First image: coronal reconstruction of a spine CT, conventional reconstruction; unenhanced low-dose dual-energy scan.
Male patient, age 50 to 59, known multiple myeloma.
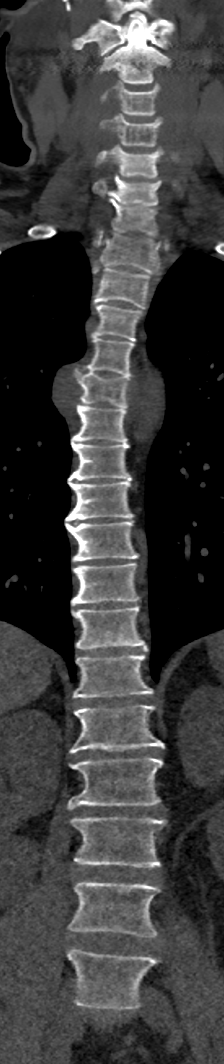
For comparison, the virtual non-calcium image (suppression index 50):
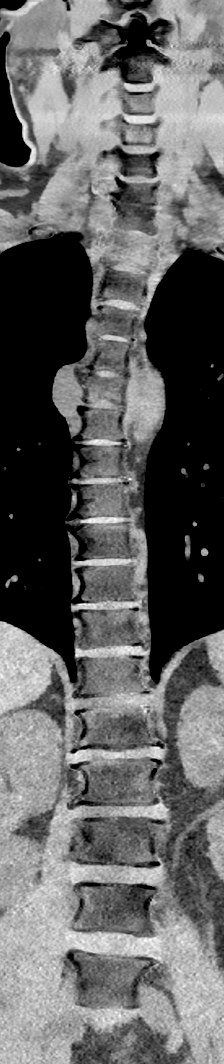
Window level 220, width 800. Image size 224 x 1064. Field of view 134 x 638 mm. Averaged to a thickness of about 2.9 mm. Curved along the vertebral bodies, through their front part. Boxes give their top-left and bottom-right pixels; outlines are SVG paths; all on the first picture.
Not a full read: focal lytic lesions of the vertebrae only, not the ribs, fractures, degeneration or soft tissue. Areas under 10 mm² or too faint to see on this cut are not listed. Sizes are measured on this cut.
Vertebrae in view: C1 to L5.
Recorded lesions:
Focal osteolytic lesion, 7 mm, at x1=133 y1=62 x2=144 y2=69. Focal osteolytic lesion, 16 mm, at x1=126 y1=130 x2=151 y2=141. Focal osteolytic lesion, 12 mm, at x1=137 y1=245 x2=148 y2=264.
In all, three focal osteolytic lesions on this image. The largest measures 16 mm.